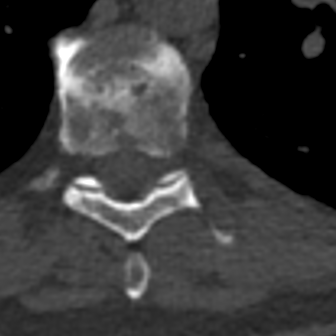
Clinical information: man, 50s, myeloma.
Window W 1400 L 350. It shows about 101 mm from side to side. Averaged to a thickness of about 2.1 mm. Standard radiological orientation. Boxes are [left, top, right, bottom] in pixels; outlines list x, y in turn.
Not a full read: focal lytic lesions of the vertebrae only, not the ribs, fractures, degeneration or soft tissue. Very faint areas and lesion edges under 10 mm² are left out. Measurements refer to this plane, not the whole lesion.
Transverse CT image centered on the spine, conventional reconstruction; non-contrast, dual-layer spectral CT.
Region: thoracic spine.
Vertebra: [53, 41, 228, 241].
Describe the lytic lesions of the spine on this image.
8 by 5 mm osteolytic lesion, at [72, 116, 88, 141]. Osteolytic lesion, 8 by 5 mm, at [102, 111, 123, 128].
Total: two osteolytic lesions.